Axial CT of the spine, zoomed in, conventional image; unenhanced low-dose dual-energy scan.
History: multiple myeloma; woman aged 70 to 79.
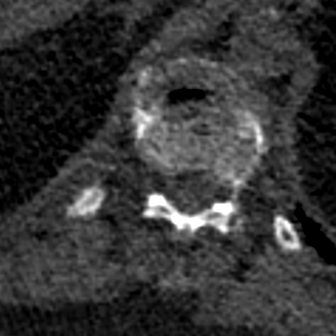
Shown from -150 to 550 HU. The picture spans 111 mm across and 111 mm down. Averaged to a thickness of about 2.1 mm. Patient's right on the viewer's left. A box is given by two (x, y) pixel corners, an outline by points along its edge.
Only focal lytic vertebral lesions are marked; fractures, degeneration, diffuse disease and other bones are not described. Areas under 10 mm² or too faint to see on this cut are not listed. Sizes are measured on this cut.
The slice lies in the thoracic spine.
The vertebra's cross-section is at (135, 110)-(264, 231).
Lesions:
No lytic lesion is recorded on this cut.